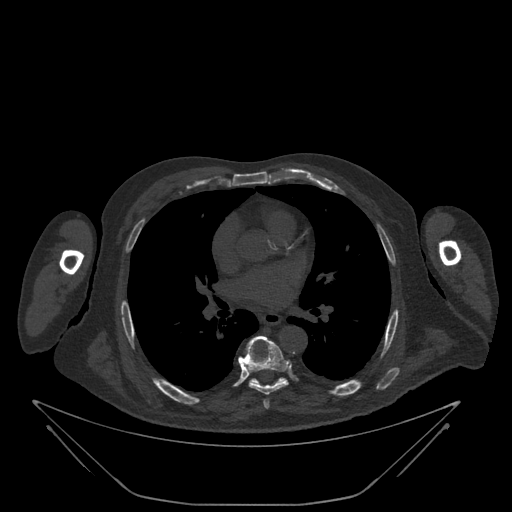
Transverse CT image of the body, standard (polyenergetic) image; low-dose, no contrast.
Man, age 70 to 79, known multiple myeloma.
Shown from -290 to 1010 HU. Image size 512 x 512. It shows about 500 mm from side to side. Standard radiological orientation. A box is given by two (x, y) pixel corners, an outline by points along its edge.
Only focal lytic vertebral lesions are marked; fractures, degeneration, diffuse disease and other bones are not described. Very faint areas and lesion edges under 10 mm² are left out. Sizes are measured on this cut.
Region: thoracic spine.
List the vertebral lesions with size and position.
| Label | Size on this cut | Position |
|---|---|---|
| focal osteolytic lesion | 21 mm | (253, 340)-(268, 359) |